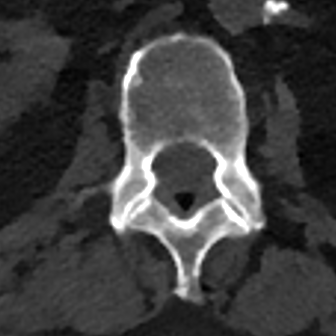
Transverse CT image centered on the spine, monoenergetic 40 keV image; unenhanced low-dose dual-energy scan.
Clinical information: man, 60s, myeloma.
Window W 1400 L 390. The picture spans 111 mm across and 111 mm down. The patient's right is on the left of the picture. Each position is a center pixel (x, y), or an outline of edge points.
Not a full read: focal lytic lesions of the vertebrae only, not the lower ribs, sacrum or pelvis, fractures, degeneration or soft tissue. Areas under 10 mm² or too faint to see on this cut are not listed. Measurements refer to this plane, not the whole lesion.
Region: lumbar spine.
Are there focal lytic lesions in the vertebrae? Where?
No focal lytic lesion is marked on this image.